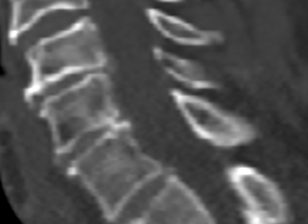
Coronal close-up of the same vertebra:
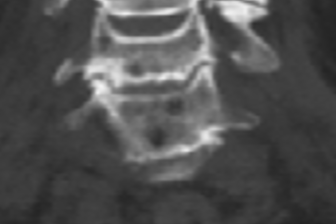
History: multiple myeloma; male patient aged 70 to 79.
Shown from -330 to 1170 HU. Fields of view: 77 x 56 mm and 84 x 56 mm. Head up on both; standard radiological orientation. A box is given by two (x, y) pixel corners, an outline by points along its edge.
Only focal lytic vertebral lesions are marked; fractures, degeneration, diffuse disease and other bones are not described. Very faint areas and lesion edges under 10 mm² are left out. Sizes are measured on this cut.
Two enlarged CT reformats of a vertebra, sagittal then coronal, conventional reconstruction; low-dose technique without contrast.
Region: cervical and thoracic spine.
Centered on C6. Neighbors in view: C4, C5, C7 and T1.
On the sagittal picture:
- Lytic lesion, 7 x 4 mm, at (60, 117)-(75, 141).
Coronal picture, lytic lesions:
Lytic lesion, 7 x 5 mm, at (146, 125)-(172, 147).
Lytic lesion, 5 x 4 mm, at (166, 98)-(184, 115).
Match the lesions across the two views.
The lesion at (60, 117)-(75, 141) (sagittal) is the one at (146, 125)-(172, 147) (coronal): 4 mm front to back, 7 mm side to side, 6 mm tall.